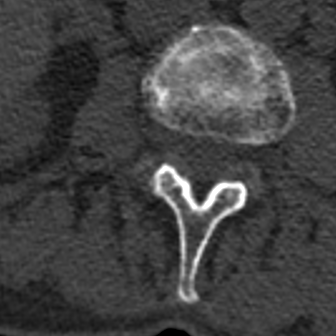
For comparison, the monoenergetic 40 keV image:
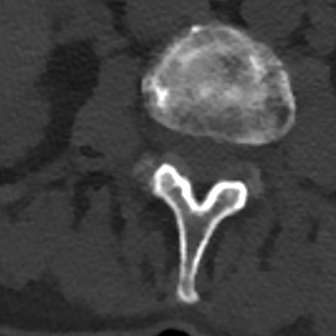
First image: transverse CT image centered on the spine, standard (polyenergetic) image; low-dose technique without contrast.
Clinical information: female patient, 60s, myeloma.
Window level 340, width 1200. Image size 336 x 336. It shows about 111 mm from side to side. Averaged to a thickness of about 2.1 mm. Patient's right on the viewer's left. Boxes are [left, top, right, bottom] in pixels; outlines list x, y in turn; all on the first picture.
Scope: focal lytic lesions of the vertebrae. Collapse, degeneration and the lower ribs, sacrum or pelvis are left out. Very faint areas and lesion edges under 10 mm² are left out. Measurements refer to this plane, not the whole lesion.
The slice lies in the lumbar spine.
Vertebra: [142, 25, 294, 300].
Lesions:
[{"label": "focal osteolytic lesion", "size": "0.8 x 0.6 cm", "location": "[271, 106, 289, 127]"}]